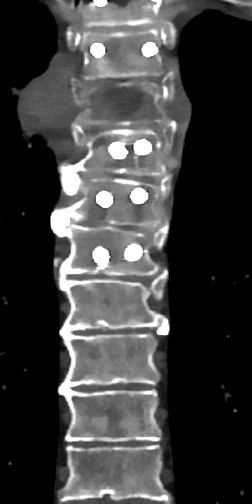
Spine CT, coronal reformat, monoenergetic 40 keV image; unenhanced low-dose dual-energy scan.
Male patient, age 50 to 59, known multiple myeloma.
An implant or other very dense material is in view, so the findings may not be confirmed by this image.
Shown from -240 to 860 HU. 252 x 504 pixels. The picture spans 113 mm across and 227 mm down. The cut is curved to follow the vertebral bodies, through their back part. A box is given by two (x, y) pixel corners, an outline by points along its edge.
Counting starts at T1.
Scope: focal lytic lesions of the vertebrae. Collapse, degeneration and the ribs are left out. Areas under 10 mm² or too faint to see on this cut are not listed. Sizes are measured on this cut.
The image shows T1 to T10.
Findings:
No lytic lesion was outlined on this cut.